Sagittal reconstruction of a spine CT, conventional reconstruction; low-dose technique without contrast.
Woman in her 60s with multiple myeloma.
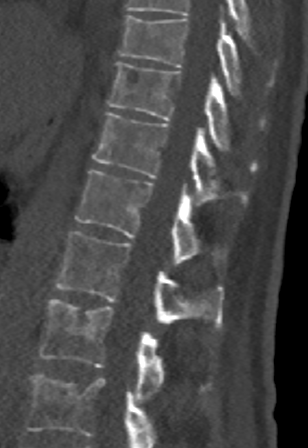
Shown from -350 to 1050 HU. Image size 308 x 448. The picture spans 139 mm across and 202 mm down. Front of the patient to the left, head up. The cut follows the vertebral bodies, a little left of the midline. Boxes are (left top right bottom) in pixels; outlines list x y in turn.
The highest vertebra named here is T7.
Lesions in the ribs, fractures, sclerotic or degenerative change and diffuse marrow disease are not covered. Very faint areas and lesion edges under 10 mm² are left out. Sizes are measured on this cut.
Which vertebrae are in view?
Vertebrae in view: T7 to L2.
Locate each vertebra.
T7: (127 0 247 37)
T8: (118 17 239 93)
T9: (107 64 256 171)
T10: (92 113 245 202)
T11: (75 170 225 262)
T12: (55 232 223 326)
L1: (40 300 165 401)
L2: (27 374 154 447)
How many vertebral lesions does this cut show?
Four lytic lesions.
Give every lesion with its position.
Lytic lesion, 6 by 5 mm, at (127 70 138 82).
Lytic lesion, 9 by 6 mm, at (198 164 213 181).
Lytic lesion, 14 by 6 mm, outline (59 328 62 328 65 334 61 338 61 345 56 354 45 352 44 350 49 342 51 334).
Lytic lesion, 8 by 6 mm, at (44 405 58 418).